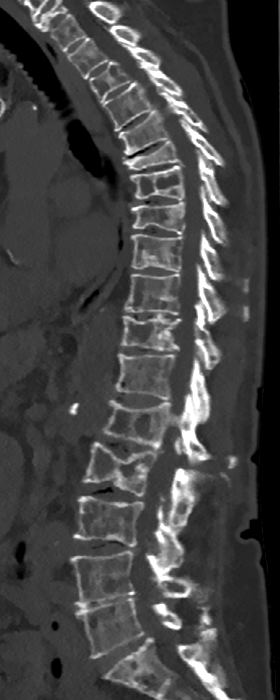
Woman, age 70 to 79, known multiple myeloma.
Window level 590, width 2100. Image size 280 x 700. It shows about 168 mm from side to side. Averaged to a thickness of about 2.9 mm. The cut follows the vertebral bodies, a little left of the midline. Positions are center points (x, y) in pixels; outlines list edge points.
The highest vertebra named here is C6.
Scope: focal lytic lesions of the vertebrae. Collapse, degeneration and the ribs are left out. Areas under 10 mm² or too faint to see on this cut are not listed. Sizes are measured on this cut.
Sagittal CT reformat of the spine, monoenergetic 40 keV image; non-contrast, dual-layer spectral CT.
Levels shown: C6 to L5.
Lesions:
Focal osteolytic lesion, partly visible, at center (34, 3).
Focal osteolytic lesion, 0.5 x 0.4 cm, at center (61, 37).
Focal osteolytic lesion, 0.8 x 0.4 cm, seen as 2 separate areas, of which the first was measured, center (90, 59) and center (82, 67).
Focal osteolytic lesion, 1.1 x 0.8 cm, at center (101, 87).
Focal osteolytic lesion, 0.8 x 0.4 cm, at center (113, 71).
Focal osteolytic lesion, 1.4 x 0.7 cm, at center (115, 111).
Focal osteolytic lesion, 0.6 x 0.4 cm, at center (133, 94).
Focal osteolytic lesion, 2.4 x 1.1 cm, at center (159, 184).
Focal osteolytic lesion, 1.7 x 0.8 cm, at center (154, 216).
Focal osteolytic lesion, 0.5 x 0.3 cm, at center (140, 245).
Focal osteolytic lesion, 0.6 x 0.3 cm, seen as 2 separate areas, of which the first was measured, center (174, 251) and center (176, 260).
Focal osteolytic lesion, 1.8 x 0.6 cm, seen as 2 separate areas, of which the first was measured, center (138, 291) and center (173, 285).
Focal osteolytic lesion, 1.6 x 1.1 cm, at center (140, 331).
Focal osteolytic lesion, 1.7 x 1.1 cm, seen as 2 separate areas, of which the first was measured, center (143, 426) and center (119, 421).
Focal osteolytic lesion, 1.8 x 1.2 cm, seen as 3 separate areas, of which the first was measured, center (104, 462), center (128, 469) and center (145, 458).
Focal osteolytic lesion, 2.0 x 1.1 cm, seen as 4 separate areas, of which the first was measured, outline (89, 502) (96, 503) (99, 507) (101, 505) (104, 505) (104, 510) (90, 523) (90, 533) (88, 534) (84, 527) (83, 515) (86, 512) (84, 509), center (127, 516), center (128, 530) and center (96, 531).
Focal osteolytic lesion, 1.7 x 0.9 cm, seen as 2 separate areas, of which the first was measured, center (116, 584) and center (85, 574).
Focal osteolytic lesion, 1.1 x 0.5 cm, at center (175, 587).
Focal osteolytic lesion, 1.0 x 0.6 cm, seen as 2 separate areas, of which the first was measured, center (93, 621) and center (96, 642).